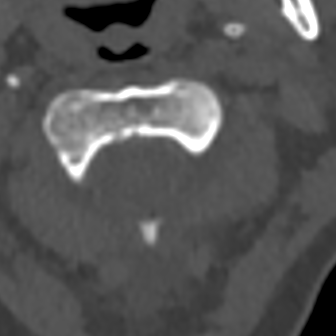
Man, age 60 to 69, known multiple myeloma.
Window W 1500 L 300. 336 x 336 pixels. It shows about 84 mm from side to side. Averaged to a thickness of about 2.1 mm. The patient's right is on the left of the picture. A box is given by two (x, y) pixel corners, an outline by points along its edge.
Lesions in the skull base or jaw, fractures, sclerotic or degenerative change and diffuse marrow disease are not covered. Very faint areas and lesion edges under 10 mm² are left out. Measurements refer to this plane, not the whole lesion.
Axial CT of the spine, zoomed in, conventional image; low-dose technique without contrast.
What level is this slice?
This is C2.
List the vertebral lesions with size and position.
Lytic lesion, 6 x 3 mm, at (126, 97)-(150, 112).